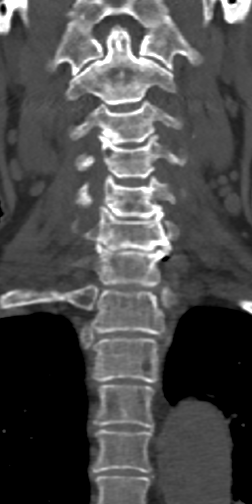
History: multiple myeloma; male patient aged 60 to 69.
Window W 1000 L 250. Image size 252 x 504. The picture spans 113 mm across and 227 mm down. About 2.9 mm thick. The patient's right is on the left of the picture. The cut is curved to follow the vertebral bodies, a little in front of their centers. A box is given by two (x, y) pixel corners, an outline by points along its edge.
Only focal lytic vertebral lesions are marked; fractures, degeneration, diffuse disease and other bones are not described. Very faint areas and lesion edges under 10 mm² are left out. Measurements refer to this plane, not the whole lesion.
Spine CT, coronal reformat, conventional reconstruction; low-dose, no contrast.
Levels shown: C1 to T5.
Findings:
7 by 4 mm focal osteolytic lesion, in 2 parts (size of the first), (125, 68)-(134, 82) and (107, 68)-(117, 79). Focal osteolytic lesion, 6 by 3 mm, at (118, 154)-(130, 160). Focal osteolytic lesion, 8 by 5 mm, at (124, 195)-(138, 210). 17 by 9 mm focal osteolytic lesion, at (110, 254)-(144, 276). 6 by 4 mm focal osteolytic lesion, at (142, 358)-(151, 371). Focal osteolytic lesion, 9 by 5 mm, at (106, 393)-(117, 411).
In all, six focal osteolytic lesions on this image. Largest: 17 by 9 mm.